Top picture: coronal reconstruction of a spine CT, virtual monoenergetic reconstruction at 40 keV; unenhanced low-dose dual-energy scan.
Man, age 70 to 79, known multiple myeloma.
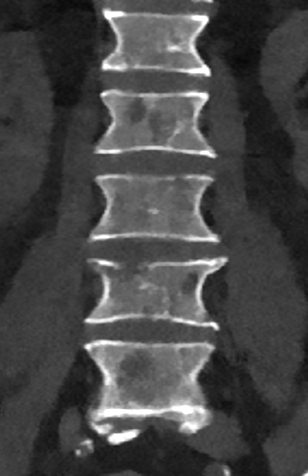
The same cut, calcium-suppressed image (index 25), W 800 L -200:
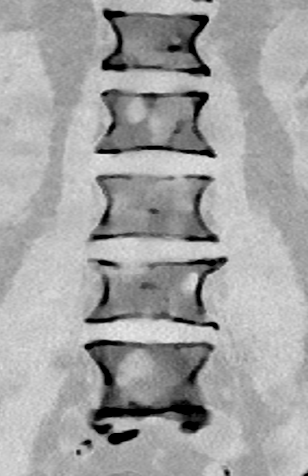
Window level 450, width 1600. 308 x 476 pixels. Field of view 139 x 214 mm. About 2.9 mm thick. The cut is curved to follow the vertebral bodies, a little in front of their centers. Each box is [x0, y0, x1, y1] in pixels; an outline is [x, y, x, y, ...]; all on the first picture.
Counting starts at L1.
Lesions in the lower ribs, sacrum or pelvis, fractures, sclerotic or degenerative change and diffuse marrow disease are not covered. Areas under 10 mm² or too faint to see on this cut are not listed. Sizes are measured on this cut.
Levels shown: L1 to L5.
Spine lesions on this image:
11 x 7 mm lytic lesion, at [131, 99, 145, 121].
6 x 4 mm lytic lesion, in 2 parts (size of the first), [148, 120, 158, 131] and [149, 111, 159, 116].
15 x 6 mm lytic lesion, at [106, 266, 138, 278].
11 x 6 mm lytic lesion, at [182, 272, 197, 293].
13 x 9 mm lytic lesion, outline [137, 353, 145, 359, 145, 367, 142, 372, 136, 373, 131, 380, 130, 376, 121, 365, 123, 361, 129, 358, 134, 358, 136, 361, 138, 359].